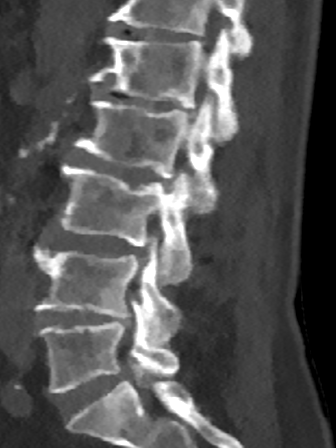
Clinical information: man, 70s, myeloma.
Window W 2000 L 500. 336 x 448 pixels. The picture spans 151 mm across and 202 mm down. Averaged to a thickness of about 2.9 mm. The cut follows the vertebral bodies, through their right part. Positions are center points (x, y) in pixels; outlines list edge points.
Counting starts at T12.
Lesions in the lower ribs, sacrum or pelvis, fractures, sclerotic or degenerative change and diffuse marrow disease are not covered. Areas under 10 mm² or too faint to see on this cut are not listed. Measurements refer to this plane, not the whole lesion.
Sagittal CT reformat of the spine, 40 keV virtual monoenergetic image; low-dose technique without contrast.
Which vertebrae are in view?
The image shows T12 to L5.
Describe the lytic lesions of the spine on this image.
Focal lytic lesion, 11 by 5 mm, at center (178, 69).
Focal lytic lesion, 11 by 6 mm, at center (132, 144).
Focal lytic lesion, 8 by 5 mm, seen as 2 separate areas, of which the first was measured, center (128, 205) and center (105, 196).